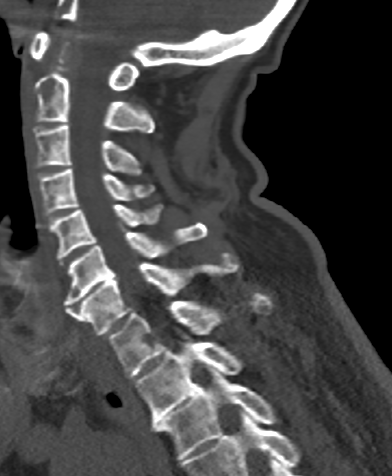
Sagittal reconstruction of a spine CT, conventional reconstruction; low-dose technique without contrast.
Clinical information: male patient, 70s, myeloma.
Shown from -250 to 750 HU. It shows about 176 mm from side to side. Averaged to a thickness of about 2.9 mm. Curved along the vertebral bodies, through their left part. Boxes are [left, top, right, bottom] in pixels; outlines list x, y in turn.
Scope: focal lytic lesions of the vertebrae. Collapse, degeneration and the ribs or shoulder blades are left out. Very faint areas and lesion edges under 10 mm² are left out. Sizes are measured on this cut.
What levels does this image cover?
Vertebrae in view: C1 to T5.
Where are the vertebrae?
C1: [31, 32, 138, 90]
C2: [35, 73, 154, 132]
C3: [35, 125, 141, 174]
C4: [40, 169, 154, 214]
C5: [51, 205, 160, 258]
C6: [65, 223, 206, 304]
C7: [66, 260, 236, 334]
T1: [109, 296, 270, 376]
T2: [137, 342, 241, 424]
T3: [154, 376, 273, 458]
T4: [181, 415, 299, 475]
T5: [271, 460, 295, 475]
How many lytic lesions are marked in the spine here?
Six focal lytic lesions.
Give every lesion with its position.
Focal lytic lesion, 11 mm, at [40, 78, 54, 100].
Focal lytic lesion, 5 mm, at [61, 223, 67, 234].
Focal lytic lesion, 5 mm, at [77, 265, 84, 276].
Focal lytic lesion, 7 mm, at [142, 333, 154, 347].
Focal lytic lesion, 10 mm, at [179, 412, 191, 430].
Focal lytic lesion, 6 mm, at [192, 460, 205, 471].